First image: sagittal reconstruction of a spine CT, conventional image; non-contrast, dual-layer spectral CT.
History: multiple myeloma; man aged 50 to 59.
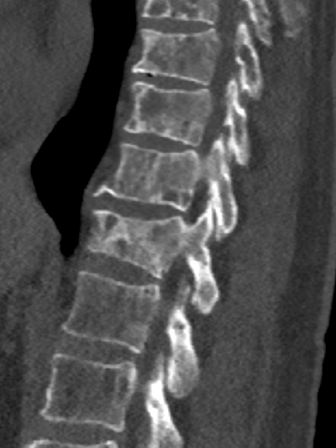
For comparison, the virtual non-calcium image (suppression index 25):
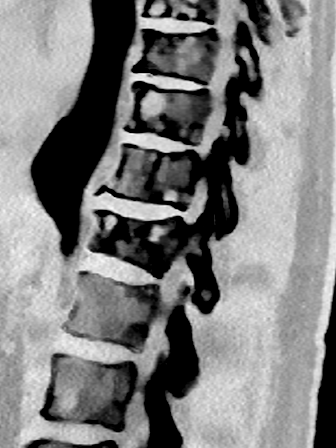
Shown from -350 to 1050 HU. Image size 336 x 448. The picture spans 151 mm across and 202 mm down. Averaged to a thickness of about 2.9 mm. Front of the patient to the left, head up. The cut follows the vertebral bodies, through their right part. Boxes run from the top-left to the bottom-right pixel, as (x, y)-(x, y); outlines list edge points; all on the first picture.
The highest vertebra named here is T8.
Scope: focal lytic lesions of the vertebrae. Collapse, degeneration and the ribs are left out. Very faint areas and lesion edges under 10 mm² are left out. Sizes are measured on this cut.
Levels shown: T8 to L3.
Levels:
T8: (144, 0)-(269, 42); T9: (131, 22)-(260, 98); T10: (125, 79)-(248, 164); T11: (94, 138)-(237, 237); T12: (88, 203)-(219, 315); L1: (62, 271)-(198, 395); L2: (40, 354)-(182, 447); L3: (25, 439)-(117, 447)
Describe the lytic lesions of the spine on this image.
[{"label": "focal lytic lesion", "size": "partly visible", "location": "seen as 2 separate areas, (170, 0)-(195, 16) and (151, 4)-(164, 14)", "density": "about 110 HU inside"},
{"label": "focal lytic lesion", "size": "11 by 6 mm", "location": "seen as 2 separate areas, of which the first was measured, (149, 47)-(167, 69) and (178, 62)-(184, 73)"},
{"label": "focal lytic lesion", "size": "14 by 11 mm", "location": "(142, 90)-(165, 118)", "density": "about 60 HU inside"},
{"label": "focal lytic lesion", "size": "6 by 5 mm", "location": "(164, 190)-(177, 201)"},
{"label": "focal lytic lesion", "size": "5 by 3 mm", "location": "(181, 193)-(188, 203)"},
{"label": "focal lytic lesion", "size": "8 by 5 mm", "location": "(105, 216)-(115, 231)"},
{"label": "focal lytic lesion", "size": "6 by 4 mm", "location": "(118, 241)-(127, 252)"},
{"label": "focal lytic lesion", "size": "8 by 6 mm", "location": "(151, 225)-(165, 241)"},
{"label": "focal lytic lesion", "size": "13 by 8 mm", "location": "(60, 387)-(78, 415)", "density": "about -10 HU inside"},
{"label": "focal lytic lesion", "size": "11 by 5 mm", "location": "(103, 369)-(115, 392)", "density": "about 10 HU inside"}]